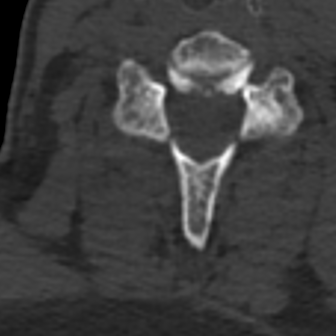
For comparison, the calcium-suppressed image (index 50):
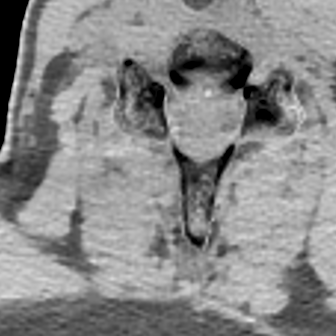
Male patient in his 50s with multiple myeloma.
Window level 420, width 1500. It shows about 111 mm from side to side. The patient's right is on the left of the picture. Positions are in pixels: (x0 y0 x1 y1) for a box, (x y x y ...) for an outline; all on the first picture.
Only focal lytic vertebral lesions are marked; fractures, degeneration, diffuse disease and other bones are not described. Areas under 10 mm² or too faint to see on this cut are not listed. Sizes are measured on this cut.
First image: spine CT, axial close-up, conventional image; low-dose, no contrast.
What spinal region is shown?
Region: cervical spine.
The slice cuts parts of C5, C6 and C7.
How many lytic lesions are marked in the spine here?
One focal lytic lesion.
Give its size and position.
0.4 x 0.3 cm focal lytic lesion, at (194 38 204 49).